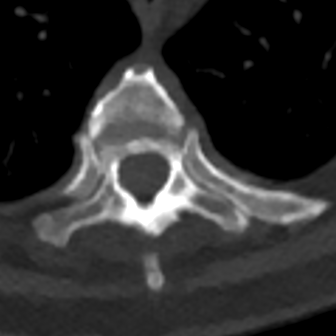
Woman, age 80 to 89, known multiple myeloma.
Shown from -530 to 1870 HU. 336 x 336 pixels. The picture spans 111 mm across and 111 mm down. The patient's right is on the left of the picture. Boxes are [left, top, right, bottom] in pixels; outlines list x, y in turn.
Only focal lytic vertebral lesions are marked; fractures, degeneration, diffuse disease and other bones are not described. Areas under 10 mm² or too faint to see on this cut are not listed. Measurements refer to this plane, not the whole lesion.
Spine CT, axial close-up, virtual monoenergetic reconstruction at 40 keV; low-dose, no contrast.
Region: thoracic spine.
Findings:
No lytic lesion is recorded on this cut.